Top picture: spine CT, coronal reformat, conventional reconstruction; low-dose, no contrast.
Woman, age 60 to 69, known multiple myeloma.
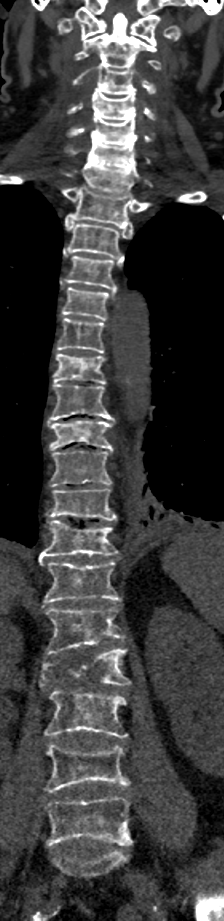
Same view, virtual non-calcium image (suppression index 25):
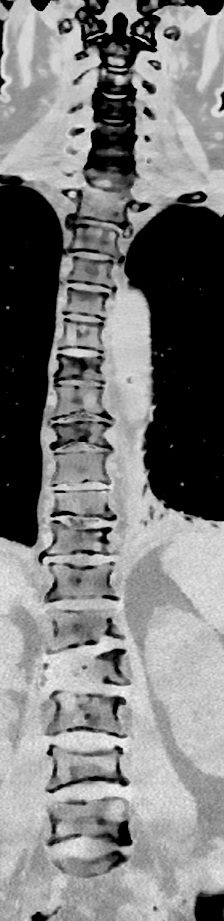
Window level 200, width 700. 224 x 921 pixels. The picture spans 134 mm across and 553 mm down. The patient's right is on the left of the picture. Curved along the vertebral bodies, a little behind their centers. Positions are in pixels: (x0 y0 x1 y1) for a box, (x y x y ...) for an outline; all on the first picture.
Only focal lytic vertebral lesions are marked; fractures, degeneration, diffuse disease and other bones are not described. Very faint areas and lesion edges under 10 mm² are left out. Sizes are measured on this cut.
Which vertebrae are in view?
Vertebrae in view: C1 to L5.
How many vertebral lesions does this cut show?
Ten focal osteolytic lesions.
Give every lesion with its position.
Focal osteolytic lesion, 10 x 5 mm, at (108 57 123 65).
Focal osteolytic lesion, 5 x 3 mm, at (102 68 106 76).
Focal osteolytic lesion, 7 x 5 mm, at (115 76 125 84).
Focal osteolytic lesion, 10 x 6 mm, at (96 267 106 281).
Focal osteolytic lesion, 10 x 5 mm, at (68 325 75 341).
Focal osteolytic lesion, 11 x 5 mm, at (84 369 101 376).
Focal osteolytic lesion, 10 x 7 mm, at (84 395 96 409).
Focal osteolytic lesion, 14 x 9 mm, seen as 2 separate areas, of which the first was measured, (59 694 74 714) and (60 716 66 728).
Focal osteolytic lesion, 9 x 5 mm, at (107 758 114 772).
Focal osteolytic lesion, 14 x 11 mm, at (104 803 123 821).